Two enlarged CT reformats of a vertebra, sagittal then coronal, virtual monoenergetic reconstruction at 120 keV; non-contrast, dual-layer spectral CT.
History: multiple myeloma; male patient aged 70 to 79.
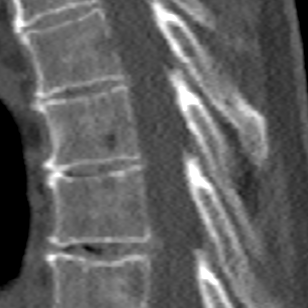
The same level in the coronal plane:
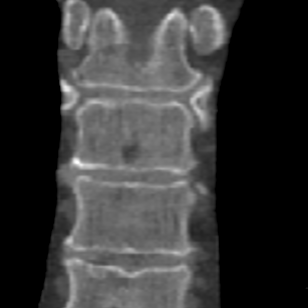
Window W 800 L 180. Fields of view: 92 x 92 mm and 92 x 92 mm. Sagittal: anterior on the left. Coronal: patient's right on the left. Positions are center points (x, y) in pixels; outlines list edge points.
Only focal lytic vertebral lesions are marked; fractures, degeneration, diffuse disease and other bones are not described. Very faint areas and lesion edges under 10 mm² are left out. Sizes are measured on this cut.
The pictures show the thoracic spine.
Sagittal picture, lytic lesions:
6 x 4 mm osteolytic lesion, at center (111, 140). Osteolytic lesion, 6 x 4 mm, at center (120, 118).
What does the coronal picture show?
7 x 5 mm osteolytic lesion, at center (131, 151). Osteolytic lesion, 4 x 3 mm, at center (121, 283).
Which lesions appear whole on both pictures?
The lesion at center (111, 140) (sagittal) is the one at center (131, 151) (coronal): 4 mm front to back, 6 mm side to side, 6 mm tall.